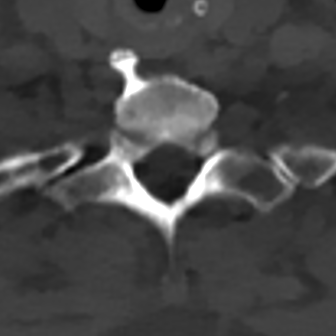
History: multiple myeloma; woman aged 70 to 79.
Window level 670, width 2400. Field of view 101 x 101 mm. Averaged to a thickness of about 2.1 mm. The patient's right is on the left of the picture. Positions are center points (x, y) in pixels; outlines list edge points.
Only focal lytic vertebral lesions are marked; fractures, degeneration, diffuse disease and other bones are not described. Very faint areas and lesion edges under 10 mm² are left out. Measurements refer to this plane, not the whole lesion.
Axial CT of the spine, zoomed in, monoenergetic 40 keV image; unenhanced low-dose dual-energy scan.
The slice lies in the cervical and thoracic spine.
The slice cuts parts of C7 and T1.
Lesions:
No focal lytic lesion is marked on this image.